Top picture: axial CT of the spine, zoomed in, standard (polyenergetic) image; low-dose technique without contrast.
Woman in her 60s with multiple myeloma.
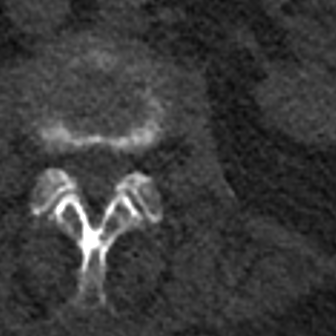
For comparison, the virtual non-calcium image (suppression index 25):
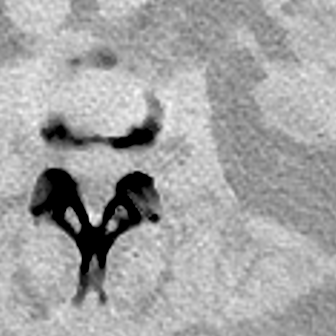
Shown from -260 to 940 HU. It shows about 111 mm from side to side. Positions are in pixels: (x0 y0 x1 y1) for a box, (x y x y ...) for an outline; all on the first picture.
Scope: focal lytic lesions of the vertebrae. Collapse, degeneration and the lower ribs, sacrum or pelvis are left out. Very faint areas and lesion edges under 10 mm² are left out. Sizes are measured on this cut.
Region: lumbar spine.
Levels in the slice: L2 and L3.
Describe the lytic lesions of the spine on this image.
No lytic lesion is recorded on this cut.